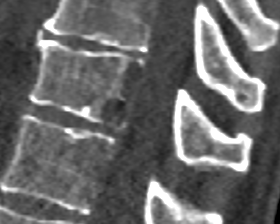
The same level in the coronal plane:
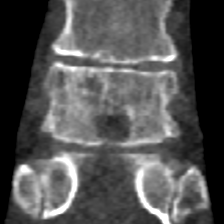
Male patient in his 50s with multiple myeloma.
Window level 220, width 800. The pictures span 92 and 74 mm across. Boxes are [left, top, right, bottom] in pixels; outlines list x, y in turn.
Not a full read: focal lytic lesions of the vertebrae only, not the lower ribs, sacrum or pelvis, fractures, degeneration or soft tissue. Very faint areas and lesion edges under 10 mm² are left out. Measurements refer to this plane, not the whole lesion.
Sagittal and coronal CT close-ups of one vertebra, conventional image; low-dose technique without contrast.
Thoracic and lumbar spine.
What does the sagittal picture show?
[{"label": "focal osteolytic lesion", "size": "10 x 9 mm", "location": "outline [109, 99, 120, 100, 125, 105, 127, 119, 117, 127, 104, 126, 101, 117]"},
{"label": "focal osteolytic lesion", "size": "6 x 5 mm", "location": "[21, 156, 38, 175]"},
{"label": "focal osteolytic lesion", "size": "7 x 4 mm", "location": "[89, 163, 106, 181]"}]
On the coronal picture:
[{"label": "focal osteolytic lesion", "size": "4 x 3 mm", "location": "[54, 72, 64, 85]"},
{"label": "focal osteolytic lesion", "size": "12 x 9 mm", "location": "outline [113, 114, 123, 114, 129, 125, 129, 132, 121, 142, 112, 142, 102, 138, 96, 127, 98, 116]"}]
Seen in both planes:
The lesion at [101, 99, 127, 127] (sagittal) is the one at [96, 114, 129, 142] (coronal): 9 mm front to back, 11 mm side to side, 9 mm tall.